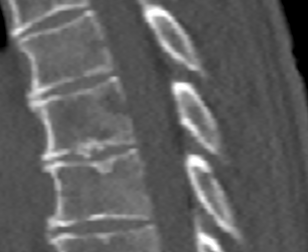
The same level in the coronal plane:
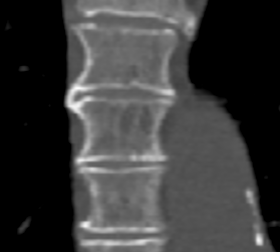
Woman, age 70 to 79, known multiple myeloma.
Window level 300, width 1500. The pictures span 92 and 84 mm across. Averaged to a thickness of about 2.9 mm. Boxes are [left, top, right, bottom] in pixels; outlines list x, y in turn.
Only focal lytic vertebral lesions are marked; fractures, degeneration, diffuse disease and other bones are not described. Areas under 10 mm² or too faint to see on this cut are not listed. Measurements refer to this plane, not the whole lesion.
Two enlarged CT reformats of a vertebra, sagittal then coronal, conventional reconstruction; unenhanced low-dose dual-energy scan.
Thoracic spine.
Centered on T5. Neighbors in view: T3, T4, T6 and T7.
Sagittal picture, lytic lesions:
- Partly shown osteolytic lesion, at [16, 0, 31, 18].
- 5 by 3 mm osteolytic lesion, at [41, 71, 58, 82].
- 10 by 7 mm osteolytic lesion, at [58, 105, 87, 131].
- 8 by 6 mm osteolytic lesion, at [101, 91, 125, 114].
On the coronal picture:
6 by 5 mm osteolytic lesion, in 2 parts (size of the first), [143, 52, 161, 72] and [122, 65, 138, 80].
8 by 4 mm osteolytic lesion, in 2 parts (size of the first), [120, 107, 135, 132] and [139, 108, 151, 131].